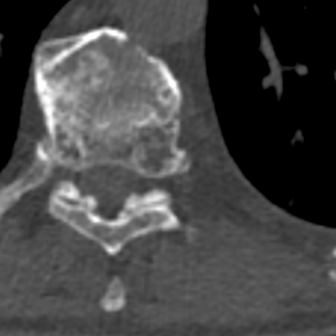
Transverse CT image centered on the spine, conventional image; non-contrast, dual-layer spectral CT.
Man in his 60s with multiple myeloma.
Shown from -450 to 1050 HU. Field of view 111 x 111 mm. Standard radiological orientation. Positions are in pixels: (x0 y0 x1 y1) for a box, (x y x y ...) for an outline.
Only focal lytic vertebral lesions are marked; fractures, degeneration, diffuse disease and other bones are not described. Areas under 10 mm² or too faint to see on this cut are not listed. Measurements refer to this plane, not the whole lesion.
Region: thoracic spine.
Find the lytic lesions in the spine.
| Label | Size on this cut | Position |
|---|---|---|
| focal osteolytic lesion | 10 x 7 mm | seen as 2 separate areas, of which the first was measured, (144 148 170 171) and (64 148 78 156) |